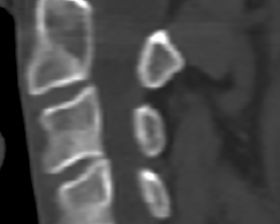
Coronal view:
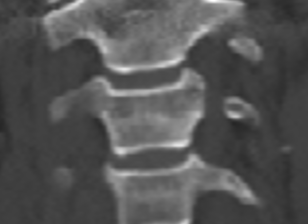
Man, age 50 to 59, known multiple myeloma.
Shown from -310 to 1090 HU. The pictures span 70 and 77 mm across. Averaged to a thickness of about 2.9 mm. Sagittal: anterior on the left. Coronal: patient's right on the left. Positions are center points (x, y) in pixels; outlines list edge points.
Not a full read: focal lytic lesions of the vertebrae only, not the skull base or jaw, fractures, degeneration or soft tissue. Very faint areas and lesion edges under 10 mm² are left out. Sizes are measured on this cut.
Two enlarged CT reformats of a vertebra, sagittal then coronal, standard (polyenergetic) image; low-dose technique without contrast.
The pictures show the cervical spine.
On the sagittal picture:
Osteolytic lesion, 8 mm, at center (72, 42).
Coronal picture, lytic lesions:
- Osteolytic lesion, 6 mm, at center (112, 26).
- Osteolytic lesion, partly visible, at center (141, 4).
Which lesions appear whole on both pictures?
The lesion at center (72, 42) (sagittal) is the one at center (112, 26) (coronal).